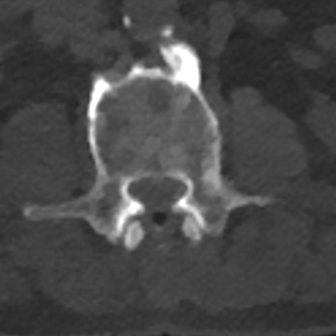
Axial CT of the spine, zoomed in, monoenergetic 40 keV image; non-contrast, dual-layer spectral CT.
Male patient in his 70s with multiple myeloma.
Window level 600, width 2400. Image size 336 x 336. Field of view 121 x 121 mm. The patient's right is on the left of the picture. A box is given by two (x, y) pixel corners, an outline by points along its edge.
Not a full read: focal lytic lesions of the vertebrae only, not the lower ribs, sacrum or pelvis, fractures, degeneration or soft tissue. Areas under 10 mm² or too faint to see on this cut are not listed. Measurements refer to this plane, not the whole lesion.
Lumbar spine.
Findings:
Osteolytic lesion, 9 x 6 mm, at (106, 115)-(129, 130).
Osteolytic lesion, 10 x 7 mm, at (147, 88)-(170, 111).